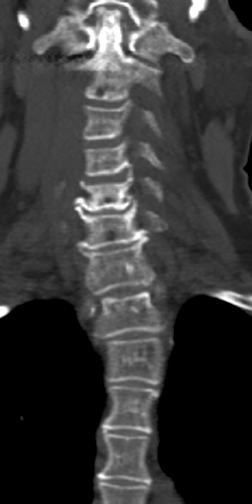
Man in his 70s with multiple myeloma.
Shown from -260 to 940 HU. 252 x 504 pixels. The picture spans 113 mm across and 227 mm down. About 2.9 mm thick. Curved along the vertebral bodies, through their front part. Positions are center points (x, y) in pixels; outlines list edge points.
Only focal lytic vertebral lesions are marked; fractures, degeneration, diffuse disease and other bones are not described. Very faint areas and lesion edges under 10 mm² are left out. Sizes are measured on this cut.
Spine CT, coronal reformat, conventional image; low-dose technique without contrast.
Levels shown: C1 to T5.
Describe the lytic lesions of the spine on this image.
[{"label": "lytic lesion", "size": "6 by 4 mm", "location": "center (111, 235)"},
{"label": "lytic lesion", "size": "6 by 4 mm", "location": "center (144, 313)"}]